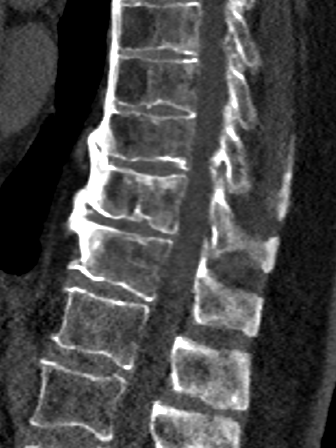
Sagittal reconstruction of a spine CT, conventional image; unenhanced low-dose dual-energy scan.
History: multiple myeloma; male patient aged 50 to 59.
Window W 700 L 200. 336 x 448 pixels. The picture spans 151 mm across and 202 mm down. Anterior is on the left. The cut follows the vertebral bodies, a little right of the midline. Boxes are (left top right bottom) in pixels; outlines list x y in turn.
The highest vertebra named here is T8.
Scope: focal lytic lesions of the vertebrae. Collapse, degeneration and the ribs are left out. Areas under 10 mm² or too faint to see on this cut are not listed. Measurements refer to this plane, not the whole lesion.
Vertebrae in view: T8 to L2.
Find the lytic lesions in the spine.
Lytic lesion, 20 mm, at (121 6 154 47). 20 mm lytic lesion, at (116 59 146 102). 5 mm lytic lesion, at (188 80 194 89). 17 mm lytic lesion, outline (113 115 132 117 139 123 134 129 130 128 128 131 129 138 135 142 132 148 126 148 123 145 123 138 117 136 116 129 110 123 110 118). 14 mm lytic lesion, at (108 172 122 201). Lytic lesion, 14 mm, at (132 249 159 264).
Summary: six lytic lesions.